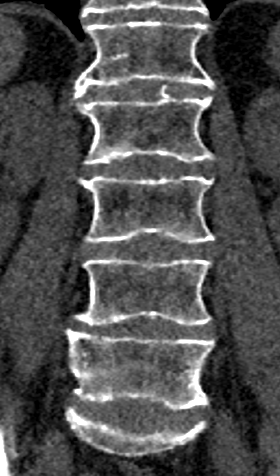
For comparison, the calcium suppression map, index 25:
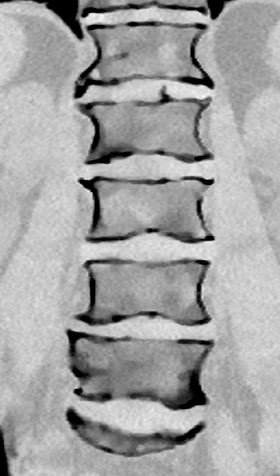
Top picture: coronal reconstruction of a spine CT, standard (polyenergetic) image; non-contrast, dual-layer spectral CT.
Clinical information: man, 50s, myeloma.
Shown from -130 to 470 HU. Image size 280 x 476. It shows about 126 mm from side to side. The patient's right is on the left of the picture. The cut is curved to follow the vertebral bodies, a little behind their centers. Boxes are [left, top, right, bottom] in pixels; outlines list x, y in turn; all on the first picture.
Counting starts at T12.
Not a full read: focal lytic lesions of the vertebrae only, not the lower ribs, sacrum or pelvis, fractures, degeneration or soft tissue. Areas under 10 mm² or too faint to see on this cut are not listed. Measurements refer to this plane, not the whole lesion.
The image shows T12 to L5.
Findings:
[{"label": "lytic lesion", "size": "18 x 11 mm", "location": "outline [169, 43, 174, 44, 176, 48, 173, 53, 174, 57, 178, 59, 180, 63, 189, 66, 189, 69, 184, 68, 183, 71, 177, 72, 176, 63, 172, 63, 169, 66, 162, 66, 160, 64, 157, 48, 164, 45, 167, 46]"},
{"label": "lytic lesion", "size": "10 x 7 mm", "location": "[109, 190, 128, 208]"},
{"label": "lytic lesion", "size": "9 x 5 mm", "location": "[184, 286, 194, 304]"}]